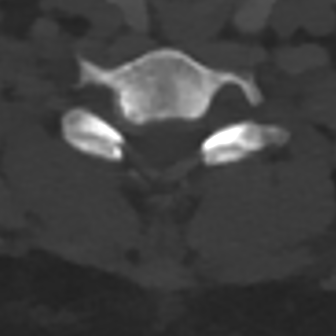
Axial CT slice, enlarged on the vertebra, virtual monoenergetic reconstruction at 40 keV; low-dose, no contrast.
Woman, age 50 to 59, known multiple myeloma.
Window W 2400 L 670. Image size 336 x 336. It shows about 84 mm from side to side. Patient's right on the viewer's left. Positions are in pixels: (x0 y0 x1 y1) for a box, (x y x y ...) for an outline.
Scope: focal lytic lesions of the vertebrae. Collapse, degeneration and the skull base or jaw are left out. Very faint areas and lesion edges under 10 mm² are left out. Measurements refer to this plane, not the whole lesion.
The slice lies in the cervical spine.
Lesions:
No lytic lesion was outlined on this cut.